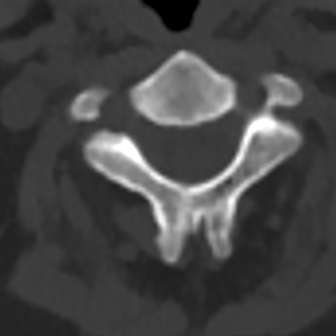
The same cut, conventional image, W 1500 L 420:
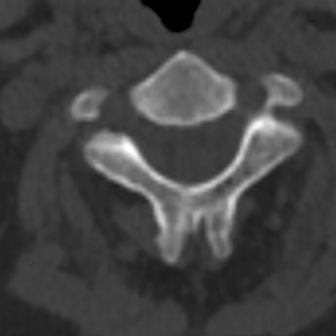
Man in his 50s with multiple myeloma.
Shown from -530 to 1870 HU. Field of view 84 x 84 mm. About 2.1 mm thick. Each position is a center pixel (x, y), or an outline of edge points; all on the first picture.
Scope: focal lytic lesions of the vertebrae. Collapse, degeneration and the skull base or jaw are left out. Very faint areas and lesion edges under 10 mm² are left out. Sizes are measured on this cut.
First image: axial CT of the spine, zoomed in, virtual monoenergetic reconstruction at 40 keV; unenhanced low-dose dual-energy scan.
This is C2.
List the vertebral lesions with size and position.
No lytic lesion was outlined on this cut.